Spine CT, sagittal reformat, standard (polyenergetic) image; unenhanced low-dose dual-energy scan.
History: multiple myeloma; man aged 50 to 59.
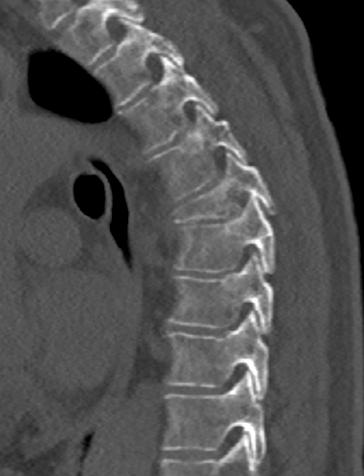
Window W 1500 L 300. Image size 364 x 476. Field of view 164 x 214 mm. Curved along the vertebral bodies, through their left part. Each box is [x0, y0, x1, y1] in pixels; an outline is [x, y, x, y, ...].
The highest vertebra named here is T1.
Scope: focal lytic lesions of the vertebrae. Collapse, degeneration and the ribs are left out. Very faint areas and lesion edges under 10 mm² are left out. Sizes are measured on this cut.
Levels shown: T1 to T11.
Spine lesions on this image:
Osteolytic lesion, 16 mm, outline [84, 18, 92, 24, 90, 34, 92, 36, 97, 36, 98, 38, 98, 48, 95, 52, 91, 52, 82, 38, 76, 34, 76, 29]. 15 mm osteolytic lesion, at [108, 64, 129, 93]. Osteolytic lesion, 7 mm, at [132, 72, 146, 79]. Osteolytic lesion, 6 mm, at [149, 92, 157, 103]. Osteolytic lesion, 9 mm, at [166, 108, 181, 125]. 6 mm osteolytic lesion, at [224, 306, 231, 317]. Osteolytic lesion, 17 mm, at [176, 336, 213, 351]. 8 mm osteolytic lesion, at [204, 418, 220, 427]. Partly visible osteolytic lesion, at [219, 463, 248, 475].
Total: nine osteolytic lesions.